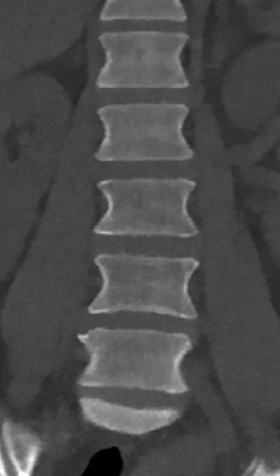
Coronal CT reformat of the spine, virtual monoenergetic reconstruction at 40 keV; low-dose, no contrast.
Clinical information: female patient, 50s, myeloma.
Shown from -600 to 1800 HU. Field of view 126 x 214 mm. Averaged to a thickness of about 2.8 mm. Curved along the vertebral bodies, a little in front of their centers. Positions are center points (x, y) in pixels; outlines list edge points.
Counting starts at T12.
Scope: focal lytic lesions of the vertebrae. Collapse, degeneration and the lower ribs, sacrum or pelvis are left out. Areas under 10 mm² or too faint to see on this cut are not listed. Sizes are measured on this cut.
The image shows T12 to L5.
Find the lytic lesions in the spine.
No focal lytic lesion is marked on this image.